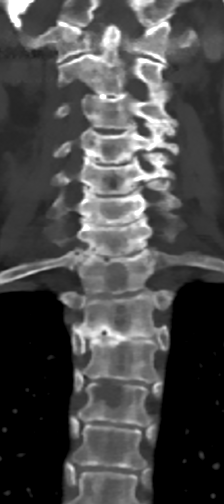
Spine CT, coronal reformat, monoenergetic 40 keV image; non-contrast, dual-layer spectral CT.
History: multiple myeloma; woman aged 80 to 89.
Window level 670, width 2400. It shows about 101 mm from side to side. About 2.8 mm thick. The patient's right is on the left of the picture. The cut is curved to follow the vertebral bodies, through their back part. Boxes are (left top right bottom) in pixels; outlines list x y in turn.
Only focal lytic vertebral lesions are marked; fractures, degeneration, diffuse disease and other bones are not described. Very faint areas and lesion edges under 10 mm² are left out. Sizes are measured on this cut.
Vertebrae in view: C1 to T6.
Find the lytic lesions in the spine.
Focal lytic lesion, 8 by 3 mm, at (102 144 118 150). 9 by 6 mm focal lytic lesion, at (102 174 121 188). 14 by 12 mm focal lytic lesion, outline (102 379 111 379 114 384 120 387 122 397 118 406 111 408 106 404 104 399 100 399 97 402 94 401 96 397 94 388 102 385 100 381).
Summary: three focal lytic lesions. Largest: 14 by 12 mm.